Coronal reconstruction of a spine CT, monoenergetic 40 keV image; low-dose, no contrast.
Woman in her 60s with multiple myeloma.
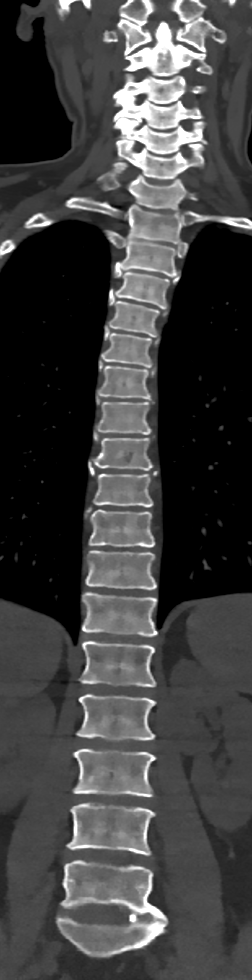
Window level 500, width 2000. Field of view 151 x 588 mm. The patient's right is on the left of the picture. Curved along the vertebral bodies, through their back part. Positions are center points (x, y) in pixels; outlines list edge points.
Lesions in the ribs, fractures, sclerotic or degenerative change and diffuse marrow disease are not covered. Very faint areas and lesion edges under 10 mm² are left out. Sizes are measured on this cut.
The image shows C1 to L5.
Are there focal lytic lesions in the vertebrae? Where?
7 x 5 mm focal lytic lesion, at center (139, 658).
In all, one focal lytic lesion on this image.